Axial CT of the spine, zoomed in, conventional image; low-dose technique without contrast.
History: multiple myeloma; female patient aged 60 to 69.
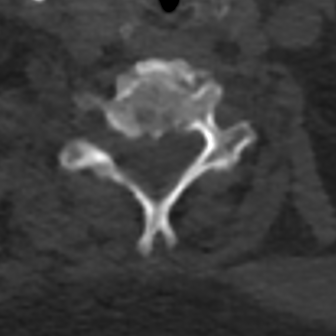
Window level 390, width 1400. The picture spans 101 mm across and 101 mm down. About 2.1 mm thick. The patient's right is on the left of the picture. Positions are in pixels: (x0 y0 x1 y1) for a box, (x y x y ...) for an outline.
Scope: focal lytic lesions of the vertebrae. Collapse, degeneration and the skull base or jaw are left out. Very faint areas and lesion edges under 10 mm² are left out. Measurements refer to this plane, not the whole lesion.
The slice lies in the cervical spine.
Vertebra: (74 75 255 253).
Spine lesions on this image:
| Label | Size on this cut | Position |
|---|---|---|
| lytic lesion | 6 x 4 mm | in 2 parts (size of the first), (136 110 155 122) and (162 112 171 124) |